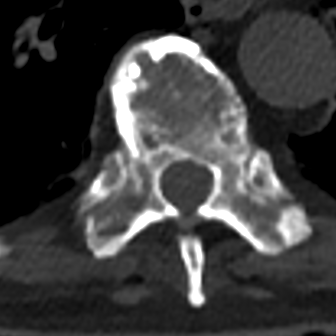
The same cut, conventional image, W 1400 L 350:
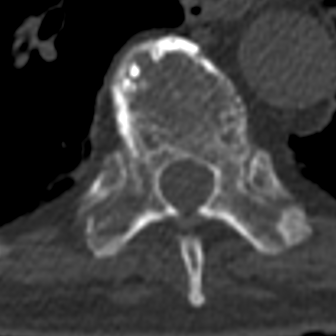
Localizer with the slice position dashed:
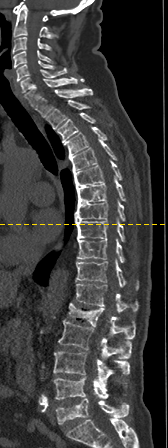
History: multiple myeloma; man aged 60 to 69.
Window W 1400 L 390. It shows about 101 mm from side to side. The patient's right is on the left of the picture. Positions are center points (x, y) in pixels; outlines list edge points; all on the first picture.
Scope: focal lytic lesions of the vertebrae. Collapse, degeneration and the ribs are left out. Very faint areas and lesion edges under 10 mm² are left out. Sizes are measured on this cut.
Top picture: axial CT slice, enlarged on the vertebra, virtual monoenergetic reconstruction at 40 keV; low-dose, no contrast.
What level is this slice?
Levels in the slice: T8 and T9.
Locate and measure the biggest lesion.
28 mm focal lytic lesion, in 2 parts (size of the first), outline (171, 53) (177, 54) (185, 65) (190, 62) (196, 79) (203, 72) (206, 101) (214, 93) (209, 87) (211, 78) (216, 80) (223, 94) (218, 126) (206, 111) (203, 122) (184, 119) (181, 134) (176, 136) (171, 117) (163, 125) (157, 108) (140, 103) (132, 109) (133, 100) (141, 92) (158, 84) (156, 67) (160, 71) (163, 60) and center (148, 66).